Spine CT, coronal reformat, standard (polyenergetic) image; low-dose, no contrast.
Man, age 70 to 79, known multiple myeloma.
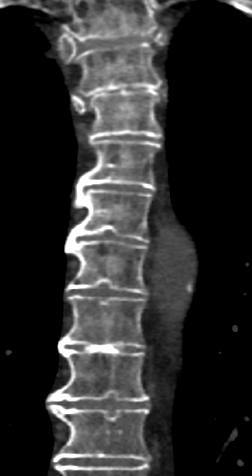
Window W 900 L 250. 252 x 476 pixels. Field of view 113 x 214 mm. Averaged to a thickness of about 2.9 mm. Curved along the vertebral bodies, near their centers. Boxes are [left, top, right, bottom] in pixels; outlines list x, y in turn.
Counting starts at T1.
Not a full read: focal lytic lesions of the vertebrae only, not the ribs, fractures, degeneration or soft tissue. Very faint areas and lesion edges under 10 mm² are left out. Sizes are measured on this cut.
Vertebrae in view: T1 to T10.
Lesions:
| Label | Size on this cut | Position |
|---|---|---|
| osteolytic lesion | 8 x 5 mm | [76, 1, 88, 18] |
| osteolytic lesion | partly visible, mean about 30 HU | seen as 2 separate areas, outline [120, 0, 142, 0, 146, 9, 146, 14, 140, 17, 141, 22, 138, 21, 139, 16, 136, 12, 127, 12, 126, 8, 121, 7, 119, 4] and [96, 0, 106, 8] |
| osteolytic lesion | 5 x 3 mm | [86, 55, 92, 65] |
| osteolytic lesion | 9 x 5 mm | [108, 145, 118, 162] |
| osteolytic lesion | 8 x 3 mm | [143, 162, 150, 177] |
| osteolytic lesion | 8 x 5 mm | seen as 2 separate areas, of which the first was measured, [130, 199, 144, 211] and [128, 220, 139, 231] |
| osteolytic lesion | 16 x 6 mm, mean about 40 HU | [121, 250, 140, 283] |
| osteolytic lesion | 10 x 7 mm, mean about 40 HU | seen as 2 separate areas, of which the first was measured, [91, 354, 109, 372] and [93, 374, 109, 392] |
| osteolytic lesion | 6 x 4 mm | [90, 415, 103, 423] |